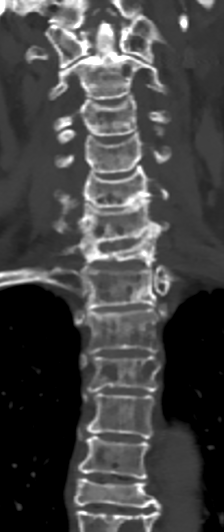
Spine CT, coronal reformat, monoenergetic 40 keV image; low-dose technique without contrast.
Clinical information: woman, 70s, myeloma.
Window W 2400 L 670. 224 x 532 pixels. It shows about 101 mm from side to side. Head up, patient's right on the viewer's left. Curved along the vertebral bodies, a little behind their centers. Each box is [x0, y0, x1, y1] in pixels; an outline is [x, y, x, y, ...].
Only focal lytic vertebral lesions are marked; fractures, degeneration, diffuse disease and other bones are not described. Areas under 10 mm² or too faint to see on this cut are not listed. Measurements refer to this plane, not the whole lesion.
Levels shown: C1 to T7.
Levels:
C1: [24, 15, 157, 68]; C2: [49, 23, 166, 100]; C3: [53, 95, 168, 136]; C4: [56, 129, 170, 173]; C5: [61, 166, 168, 207]; C6: [55, 197, 168, 242]; C7: [64, 225, 160, 261]; T1: [83, 263, 155, 308]; T2: [89, 309, 157, 352]; T3: [89, 357, 160, 390]; T4: [87, 394, 153, 437]; T5: [78, 437, 149, 478]; T6: [74, 479, 157, 506]; T7: [76, 512, 157, 531]
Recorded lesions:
Focal lytic lesion, 7 x 6 mm, at [130, 36, 142, 49].
Focal lytic lesion, 5 x 3 mm, at [122, 66, 129, 76].
Focal lytic lesion, 8 x 4 mm, at [98, 113, 115, 122].
Focal lytic lesion, 11 x 5 mm, seen as 2 separate areas, of which the first was measured, [94, 216, 111, 236] and [115, 225, 123, 233].
Focal lytic lesion, 4 x 3 mm, at [100, 293, 108, 299].
Focal lytic lesion, 5 x 4 mm, seen as 2 separate areas, of which the first was measured, [130, 331, 138, 342] and [143, 335, 153, 344].
Focal lytic lesion, 9 x 7 mm, at [100, 365, 116, 380].
Focal lytic lesion, 11 x 6 mm, at [137, 361, 155, 380].
Focal lytic lesion, 6 x 3 mm, at [96, 449, 103, 462].
Focal lytic lesion, partly visible, seen as 2 separate areas, [117, 520, 144, 531] and [87, 520, 101, 531].